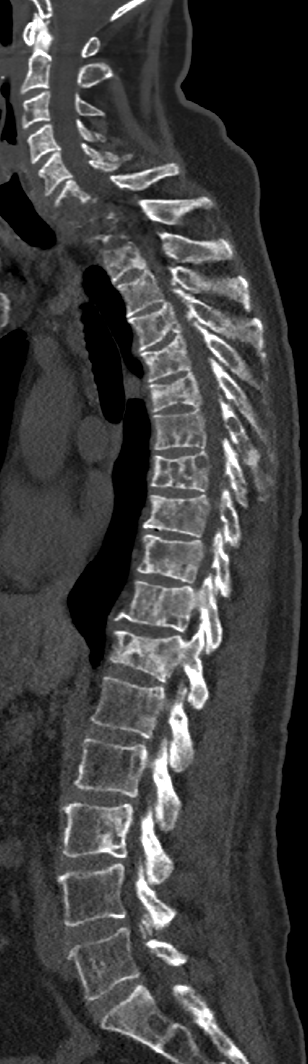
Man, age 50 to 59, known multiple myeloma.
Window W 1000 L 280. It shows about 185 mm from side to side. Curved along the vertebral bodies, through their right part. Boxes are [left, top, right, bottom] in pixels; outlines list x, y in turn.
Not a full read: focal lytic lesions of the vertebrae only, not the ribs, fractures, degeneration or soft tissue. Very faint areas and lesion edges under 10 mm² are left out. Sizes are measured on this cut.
Sagittal CT reformat of the spine, conventional reconstruction; unenhanced low-dose dual-energy scan.
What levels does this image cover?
The image shows C1 to L5.
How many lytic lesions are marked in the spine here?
25 focal osteolytic lesions.
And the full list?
- 6 by 4 mm focal osteolytic lesion, at [32, 62, 40, 69].
- 6 by 3 mm focal osteolytic lesion, at [26, 112, 31, 120].
- 30 by 14 mm focal osteolytic lesion, in 2 parts (size of the first), outline [68, 194, 77, 197, 82, 205, 97, 202, 103, 203, 107, 207, 107, 215, 104, 217, 106, 221, 100, 223, 97, 222, 94, 217, 87, 220, 78, 220, 62, 213, 60, 211, 61, 200, 67, 197] and [99, 227, 111, 234].
- 14 by 5 mm focal osteolytic lesion, in 2 parts (size of the first), [114, 253, 133, 271] and [107, 251, 116, 259].
- 12 by 5 mm focal osteolytic lesion, at [142, 323, 151, 340].
- 10 by 6 mm focal osteolytic lesion, at [156, 316, 166, 330].
- 16 by 12 mm focal osteolytic lesion, at [154, 353, 177, 375].
- 5 by 3 mm focal osteolytic lesion, at [185, 379, 189, 387].
- 6 by 5 mm focal osteolytic lesion, at [166, 435, 174, 444].
- 6 by 3 mm focal osteolytic lesion, at [180, 434, 186, 443].
- 7 by 4 mm focal osteolytic lesion, at [190, 435, 200, 443].
- 18 by 10 mm focal osteolytic lesion, in 3 parts (size of the first), [170, 462, 190, 485], [157, 476, 167, 484] and [161, 461, 166, 469].
- 10 by 5 mm focal osteolytic lesion, at [185, 460, 192, 475].
- 8 by 7 mm focal osteolytic lesion, at [195, 456, 207, 467].
- 11 by 6 mm focal osteolytic lesion, in 2 parts (size of the first), [156, 509, 169, 524] and [178, 520, 182, 528].
- 13 by 10 mm focal osteolytic lesion, at [151, 542, 168, 561].
- 4 by 3 mm focal osteolytic lesion, at [156, 589, 160, 595].
- 6 by 5 mm focal osteolytic lesion, at [167, 616, 176, 624].
- 4 by 3 mm focal osteolytic lesion, at [180, 619, 185, 625].
- 7 by 5 mm focal osteolytic lesion, at [123, 636, 130, 646].
- 7 by 4 mm focal osteolytic lesion, at [132, 654, 140, 662].
- 8 by 5 mm focal osteolytic lesion, at [158, 643, 167, 653].
- 14 by 7 mm focal osteolytic lesion, at [89, 764, 101, 784].
- 15 by 7 mm focal osteolytic lesion, at [115, 750, 130, 771].
- 7 by 4 mm focal osteolytic lesion, at [113, 833, 119, 844].